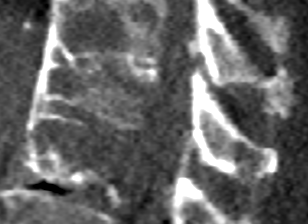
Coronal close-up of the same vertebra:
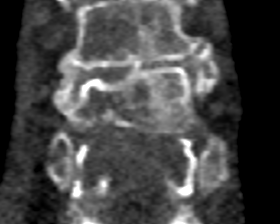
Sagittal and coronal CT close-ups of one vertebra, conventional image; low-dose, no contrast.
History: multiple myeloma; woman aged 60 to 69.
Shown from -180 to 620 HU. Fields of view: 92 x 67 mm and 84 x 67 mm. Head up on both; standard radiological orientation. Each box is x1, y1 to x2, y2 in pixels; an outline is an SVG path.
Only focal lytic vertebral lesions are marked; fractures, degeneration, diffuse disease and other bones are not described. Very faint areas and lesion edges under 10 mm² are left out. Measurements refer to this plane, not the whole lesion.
The pictures show the thoracic spine.
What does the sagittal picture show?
- 2.0 x 1.2 cm lytic lesion, in 2 parts (size of the first), x1=63 y1=10 x2=126 y2=51 and x1=140 y1=3 x2=156 y2=19.
- 1.1 x 0.8 cm lytic lesion, at x1=49 y1=68 x2=84 y2=97.
- 1.2 x 0.6 cm lytic lesion, at x1=113 y1=76 x2=152 y2=99.
- 0.7 x 0.4 cm lytic lesion, at x1=237 y1=148 x2=259 y2=166.
- 2.8 x 1.5 cm lytic lesion, outline M44 120L92 126L114 137L113 180L100 177L88 168L70 171V165L53 145L41 153L33 136Z.
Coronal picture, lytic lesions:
1.8 x 1.3 cm lytic lesion, at x1=83 y1=13 x2=134 y2=59.
1.0 x 0.8 cm lytic lesion, at x1=82 y1=91 x2=115 y2=116.
0.6 x 0.4 cm lytic lesion, at x1=133 y1=83 x2=147 y2=101.
0.9 x 0.5 cm lytic lesion, in 2 parts (size of the first), x1=171 y1=150 x2=186 y2=181 and x1=83 y1=163 x2=98 y2=186.
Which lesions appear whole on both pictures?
The lesion at x1=113 y1=76 x2=152 y2=99 (sagittal) is the one at x1=133 y1=83 x2=147 y2=101 (coronal): 12 mm front to back, 4 mm side to side, 7 mm tall.